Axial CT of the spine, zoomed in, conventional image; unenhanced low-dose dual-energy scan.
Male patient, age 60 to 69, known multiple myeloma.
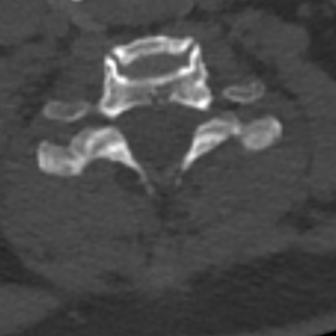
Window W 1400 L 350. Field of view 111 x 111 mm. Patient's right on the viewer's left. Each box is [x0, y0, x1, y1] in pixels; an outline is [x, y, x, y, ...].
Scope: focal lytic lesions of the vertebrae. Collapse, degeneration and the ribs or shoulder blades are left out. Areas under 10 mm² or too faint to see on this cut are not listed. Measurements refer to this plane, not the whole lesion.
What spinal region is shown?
Region: cervical and thoracic spine.
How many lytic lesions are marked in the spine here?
One focal lytic lesion.
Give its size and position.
1.1 x 0.5 cm focal lytic lesion, at [152, 81, 179, 101].